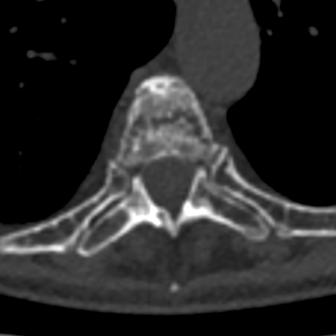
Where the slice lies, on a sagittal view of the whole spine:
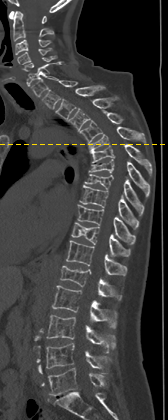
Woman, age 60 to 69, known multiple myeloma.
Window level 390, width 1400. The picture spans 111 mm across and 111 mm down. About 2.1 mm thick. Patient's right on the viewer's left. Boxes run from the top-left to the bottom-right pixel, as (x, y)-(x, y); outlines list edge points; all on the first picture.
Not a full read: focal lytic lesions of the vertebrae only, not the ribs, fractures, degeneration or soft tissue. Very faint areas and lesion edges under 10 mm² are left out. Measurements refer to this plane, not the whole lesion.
Top picture: transverse CT image centered on the spine, conventional image; low-dose technique without contrast.
The slice cuts parts of T5 and T6.
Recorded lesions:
| Finding | Size | Location |
|---|---|---|
| lytic lesion | 17 mm | outline (175, 112) (184, 112) (196, 118) (200, 129) (199, 137) (193, 132) (194, 124) (184, 117) (171, 123) (158, 125) (151, 122) (152, 118) (171, 118) |